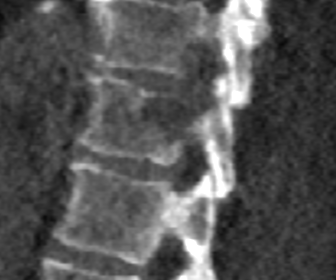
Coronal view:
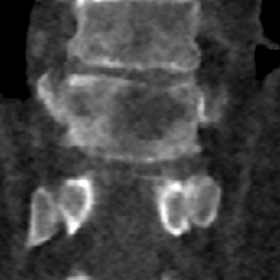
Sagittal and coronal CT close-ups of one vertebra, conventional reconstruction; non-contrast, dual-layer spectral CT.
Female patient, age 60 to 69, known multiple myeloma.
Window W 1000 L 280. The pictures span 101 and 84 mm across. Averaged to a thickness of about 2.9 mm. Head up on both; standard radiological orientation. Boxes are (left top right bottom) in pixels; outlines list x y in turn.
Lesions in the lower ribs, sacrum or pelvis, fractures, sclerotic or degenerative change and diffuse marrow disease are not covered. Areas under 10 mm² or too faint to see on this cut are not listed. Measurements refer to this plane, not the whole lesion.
The pictures show the thoracic and lumbar spine.
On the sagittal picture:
Focal lytic lesion, 23 mm, at (141 81 210 138); attenuation near 40 HU.
Focal lytic lesion, 10 mm, at (90 228 121 243).
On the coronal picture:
- Focal lytic lesion, 11 mm, outline (185 2 190 4 190 9 184 20 166 30 164 24 171 16 172 10).
- Focal lytic lesion, 7 mm, at (71 94 89 115).
- Focal lytic lesion, 21 mm, at (116 82 186 136); attenuation near 20 HU.
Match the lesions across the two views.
Sagittal (141 81 210 138) matches coronal (116 82 186 136); AP 21 mm, transverse 21 mm, craniocaudal 17 mm.